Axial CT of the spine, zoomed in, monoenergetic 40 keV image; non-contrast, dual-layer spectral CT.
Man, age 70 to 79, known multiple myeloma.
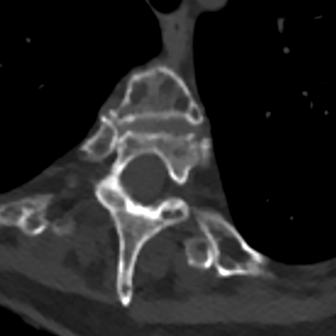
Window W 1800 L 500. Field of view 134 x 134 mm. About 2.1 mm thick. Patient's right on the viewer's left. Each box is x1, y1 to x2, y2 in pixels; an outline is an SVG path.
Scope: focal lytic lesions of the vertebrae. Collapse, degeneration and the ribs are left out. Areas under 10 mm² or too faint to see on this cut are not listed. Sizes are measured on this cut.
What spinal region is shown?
Thoracic spine.
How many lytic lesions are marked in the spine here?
Two focal lytic lesions.
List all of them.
- 10 x 6 mm focal lytic lesion, at x1=130 y1=82 x2=148 y2=105.
- 7 x 6 mm focal lytic lesion, in 2 parts (size of the first), x1=159 y1=77 x2=175 y2=93 and x1=174 y1=93 x2=187 y2=110.